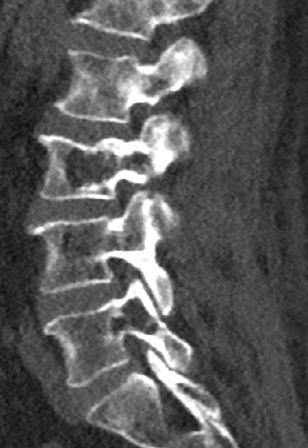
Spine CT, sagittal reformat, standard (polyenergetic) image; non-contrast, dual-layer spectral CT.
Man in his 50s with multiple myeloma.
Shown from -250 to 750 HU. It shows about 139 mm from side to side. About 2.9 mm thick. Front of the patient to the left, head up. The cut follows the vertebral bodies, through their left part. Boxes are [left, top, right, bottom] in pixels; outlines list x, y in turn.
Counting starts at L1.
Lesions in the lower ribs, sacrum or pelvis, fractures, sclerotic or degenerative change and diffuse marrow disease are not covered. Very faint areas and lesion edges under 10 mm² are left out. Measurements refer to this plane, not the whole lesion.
Levels shown: L1 to L5.
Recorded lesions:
24 mm focal lytic lesion, at [63, 150, 113, 186]; attenuation near 0 HU. 7 mm focal lytic lesion, at [132, 154, 146, 167]. 15 mm focal lytic lesion, at [62, 231, 89, 255]; attenuation near -10 HU. 20 mm focal lytic lesion, outline [130, 302, 133, 302, 144, 309, 148, 315, 148, 319, 144, 325, 148, 327, 151, 324, 154, 324, 155, 329, 152, 332, 146, 332, 144, 329, 137, 326, 126, 326, 120, 330, 113, 330, 113, 319, 122, 317, 123, 308]; attenuation near 0 HU.
In all, four focal lytic lesions on this image. The largest measures 24 mm.